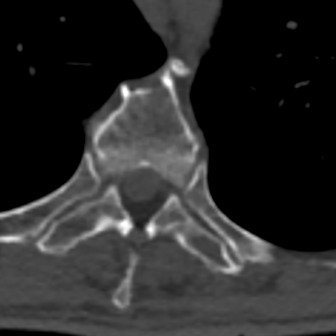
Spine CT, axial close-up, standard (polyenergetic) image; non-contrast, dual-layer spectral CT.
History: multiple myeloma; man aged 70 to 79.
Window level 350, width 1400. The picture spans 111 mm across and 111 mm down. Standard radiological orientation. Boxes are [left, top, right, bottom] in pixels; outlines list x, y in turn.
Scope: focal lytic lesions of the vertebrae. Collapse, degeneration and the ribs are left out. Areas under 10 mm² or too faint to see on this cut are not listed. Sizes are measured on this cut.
The slice lies in the thoracic spine.
Findings:
No lytic lesion was outlined on this cut.